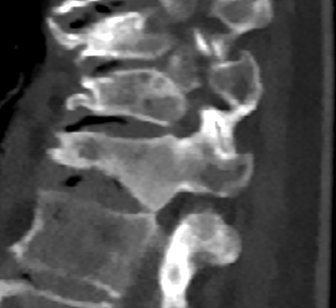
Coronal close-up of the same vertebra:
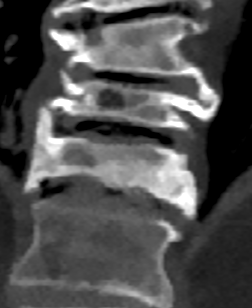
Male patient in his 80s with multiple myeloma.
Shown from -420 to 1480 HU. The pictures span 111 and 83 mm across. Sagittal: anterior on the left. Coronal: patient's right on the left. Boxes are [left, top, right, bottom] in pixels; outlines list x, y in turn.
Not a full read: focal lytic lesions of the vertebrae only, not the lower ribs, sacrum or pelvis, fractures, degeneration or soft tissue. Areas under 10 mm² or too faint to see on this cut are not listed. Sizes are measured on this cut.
Spine CT, one level in sagittal and coronal reformats, virtual monoenergetic reconstruction at 40 keV; non-contrast, dual-layer spectral CT.
The pictures show the thoracic and lumbar spine.
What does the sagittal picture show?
Osteolytic lesion, 12 by 7 mm, at [111, 76, 137, 104].
Osteolytic lesion, 6 by 4 mm, at [85, 143, 97, 158].
Osteolytic lesion, partly visible, at [2, 296, 21, 307].
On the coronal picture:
- Osteolytic lesion, 5 by 3 mm, at [87, 35, 101, 44].
- Osteolytic lesion, 10 by 6 mm, at [99, 89, 124, 108].
- Osteolytic lesion, 10 by 5 mm, at [66, 149, 95, 166].
- Osteolytic lesion, 12 by 6 mm, at [42, 245, 60, 279].
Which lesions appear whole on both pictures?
The lesion at [111, 76, 137, 104] (sagittal) is the one at [99, 89, 124, 108] (coronal): 9 mm front to back, 8 mm side to side, 9 mm tall.
The lesion at [85, 143, 97, 158] (sagittal) is the one at [66, 149, 95, 166] (coronal): 4 mm front to back, 10 mm side to side, 6 mm tall.